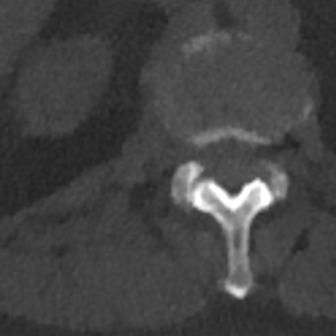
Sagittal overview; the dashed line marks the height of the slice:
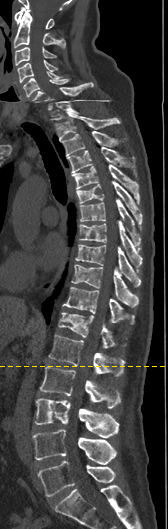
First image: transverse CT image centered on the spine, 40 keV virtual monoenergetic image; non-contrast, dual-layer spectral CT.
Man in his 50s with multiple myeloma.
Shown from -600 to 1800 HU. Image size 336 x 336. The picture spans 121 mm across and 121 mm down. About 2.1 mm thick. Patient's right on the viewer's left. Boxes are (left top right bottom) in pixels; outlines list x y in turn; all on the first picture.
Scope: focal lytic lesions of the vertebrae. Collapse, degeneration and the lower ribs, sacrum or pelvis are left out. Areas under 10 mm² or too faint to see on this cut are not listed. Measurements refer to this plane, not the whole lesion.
Levels in the slice: L1 and L2.
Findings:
No focal lytic lesion is marked on this image.